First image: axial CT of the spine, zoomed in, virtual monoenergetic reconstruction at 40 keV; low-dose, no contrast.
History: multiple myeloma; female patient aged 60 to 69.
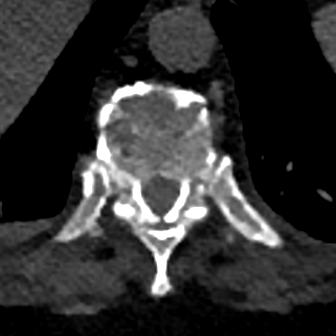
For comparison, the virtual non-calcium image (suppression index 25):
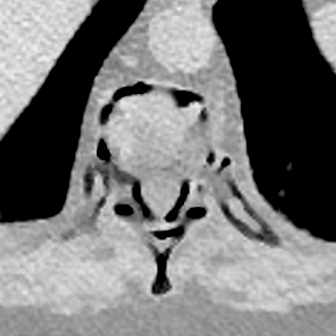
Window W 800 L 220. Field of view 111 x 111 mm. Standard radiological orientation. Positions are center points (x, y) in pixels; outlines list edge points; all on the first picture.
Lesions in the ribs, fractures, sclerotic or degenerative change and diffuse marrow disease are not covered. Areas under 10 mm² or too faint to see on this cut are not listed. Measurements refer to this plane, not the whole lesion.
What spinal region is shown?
The slice lies in the thoracic spine.
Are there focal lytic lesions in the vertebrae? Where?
Focal lytic lesion, 18 mm, seen as 2 separate areas, of which the first was measured, outline (155, 91) (174, 103) (174, 111) (165, 121) (163, 128) (160, 128) (146, 112) (132, 114) (124, 112) (120, 107) (122, 99) (144, 96) and outline (116, 119) (127, 119) (136, 137) (128, 146) (127, 155) (124, 155) (119, 144) (113, 143) (112, 138) (106, 134) (106, 126).